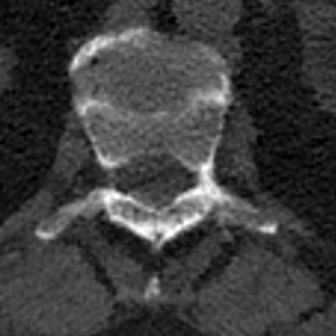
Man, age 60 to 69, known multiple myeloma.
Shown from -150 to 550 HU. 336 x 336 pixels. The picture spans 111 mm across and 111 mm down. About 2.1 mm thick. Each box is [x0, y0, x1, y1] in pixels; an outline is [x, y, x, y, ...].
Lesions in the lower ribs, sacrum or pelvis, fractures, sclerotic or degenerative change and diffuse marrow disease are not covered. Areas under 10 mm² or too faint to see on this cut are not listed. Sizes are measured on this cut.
Axial CT slice, enlarged on the vertebra, 120 keV virtual monoenergetic image; low-dose, no contrast.
The slice lies in the lumbar spine.
Recorded lesions:
8 x 4 mm focal osteolytic lesion, at [146, 134, 162, 151].
In all, one focal osteolytic lesion on this image.